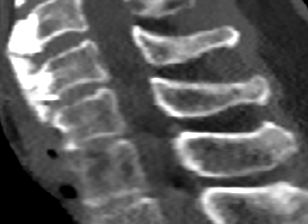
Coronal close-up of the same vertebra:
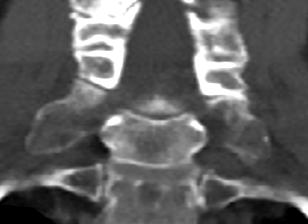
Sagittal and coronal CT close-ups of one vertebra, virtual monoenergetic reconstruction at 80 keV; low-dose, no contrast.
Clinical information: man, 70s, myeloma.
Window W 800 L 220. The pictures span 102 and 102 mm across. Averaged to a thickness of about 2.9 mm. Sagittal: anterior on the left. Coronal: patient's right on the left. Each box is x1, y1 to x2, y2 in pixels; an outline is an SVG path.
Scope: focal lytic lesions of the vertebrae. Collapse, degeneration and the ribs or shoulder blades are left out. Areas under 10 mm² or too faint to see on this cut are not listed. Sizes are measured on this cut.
Cervical and thoracic spine.
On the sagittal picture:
| Label | Size on this cut | Position |
|---|---|---|
| focal osteolytic lesion | 11 x 7 mm | x1=94 y1=102 x2=116 y2=132 |
| focal osteolytic lesion | 10 x 6 mm | x1=89 y1=151 x2=108 y2=179 |
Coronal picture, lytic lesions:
| Finding | Size | Location |
|---|---|---|
| focal osteolytic lesion | 11 x 8 mm | x1=135 y1=133 x2=166 y2=159 |
| focal osteolytic lesion | 7 x 7 mm | x1=138 y1=182 x2=160 y2=203 |
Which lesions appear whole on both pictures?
The lesion at x1=94 y1=102 x2=116 y2=132 (sagittal) is the one at x1=135 y1=133 x2=166 y2=159 (coronal): 7 mm front to back, 10 mm side to side, 10 mm tall.
Sagittal x1=89 y1=151 x2=108 y2=179 matches coronal x1=138 y1=182 x2=160 y2=203; AP 6 mm, transverse 7 mm, craniocaudal 9 mm.